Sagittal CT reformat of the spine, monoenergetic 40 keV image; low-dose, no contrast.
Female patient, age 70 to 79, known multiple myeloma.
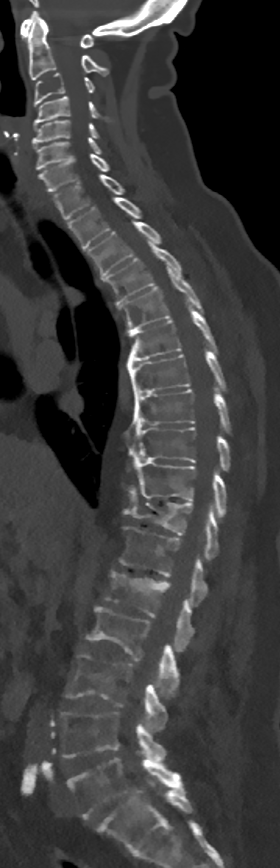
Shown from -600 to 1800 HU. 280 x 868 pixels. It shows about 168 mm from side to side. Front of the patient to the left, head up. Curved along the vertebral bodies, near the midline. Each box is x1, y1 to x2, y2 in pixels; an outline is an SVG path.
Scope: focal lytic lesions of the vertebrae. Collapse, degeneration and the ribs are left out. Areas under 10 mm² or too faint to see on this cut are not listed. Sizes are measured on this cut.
Vertebrae in view: C1 to L5.
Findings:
Osteolytic lesion, 0.4 x 0.3 cm, at x1=41 y1=50 x2=46 y2=55.
Osteolytic lesion, 1.5 x 0.9 cm, at x1=39 y1=78 x2=60 y2=94.
Osteolytic lesion, 0.8 x 0.4 cm, at x1=117 y1=284 x2=125 y2=294.
Osteolytic lesion, 1.4 x 1.0 cm, at x1=129 y1=306 x2=150 y2=324.
Osteolytic lesion, 1.4 x 0.6 cm, seen as 2 separate areas, of which the first was measured, x1=141 y1=404 x2=158 y2=420 and x1=150 y1=397 x2=161 y2=405.
Osteolytic lesion, 1.4 x 0.6 cm, at x1=144 y1=466 x2=164 y2=477.
Osteolytic lesion, 0.9 x 0.6 cm, at x1=137 y1=503 x2=150 y2=513.
Osteolytic lesion, 1.1 x 0.4 cm, at x1=151 y1=503 x2=167 y2=511.
Osteolytic lesion, 1.6 x 0.7 cm, at x1=105 y1=764 x2=119 y2=789.